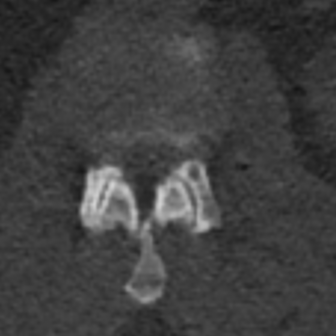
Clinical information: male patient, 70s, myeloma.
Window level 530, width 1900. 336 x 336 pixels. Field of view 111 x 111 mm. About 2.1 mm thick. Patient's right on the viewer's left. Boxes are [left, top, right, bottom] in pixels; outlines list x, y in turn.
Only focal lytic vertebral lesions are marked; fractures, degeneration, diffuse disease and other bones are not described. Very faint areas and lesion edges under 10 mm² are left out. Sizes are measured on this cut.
Axial CT slice, enlarged on the vertebra, standard (polyenergetic) image; unenhanced low-dose dual-energy scan.
Region: lumbar spine.
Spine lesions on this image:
No lytic lesion was outlined on this cut.